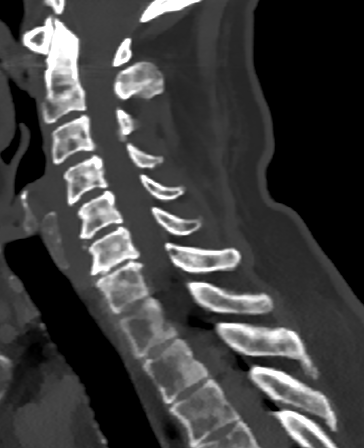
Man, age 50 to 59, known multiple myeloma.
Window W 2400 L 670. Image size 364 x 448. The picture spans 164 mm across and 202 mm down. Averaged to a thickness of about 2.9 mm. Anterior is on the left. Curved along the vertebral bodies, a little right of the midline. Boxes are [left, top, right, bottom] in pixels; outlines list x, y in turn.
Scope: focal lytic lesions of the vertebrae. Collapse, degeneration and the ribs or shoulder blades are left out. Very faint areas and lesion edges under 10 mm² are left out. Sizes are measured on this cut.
Sagittal reconstruction of a spine CT, monoenergetic 40 keV image; non-contrast, dual-layer spectral CT.
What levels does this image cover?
The image shows C1 to T4.
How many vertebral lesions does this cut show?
Five focal lytic lesions.
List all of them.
6 by 3 mm focal lytic lesion, at [53, 85, 66, 92].
9 by 6 mm focal lytic lesion, at [111, 292, 131, 305].
14 by 8 mm focal lytic lesion, at [129, 319, 149, 349].
16 by 12 mm focal lytic lesion, at [151, 357, 181, 390].
20 by 13 mm focal lytic lesion, outline [192, 400, 218, 401, 213, 406, 212, 415, 216, 417, 215, 422, 210, 429, 203, 429, 202, 434, 198, 438, 195, 438, 196, 430, 193, 429, 193, 424, 198, 423, 200, 418, 205, 420, 208, 420, 209, 418, 206, 412, 197, 410, 195, 407, 191, 406, 190, 403].